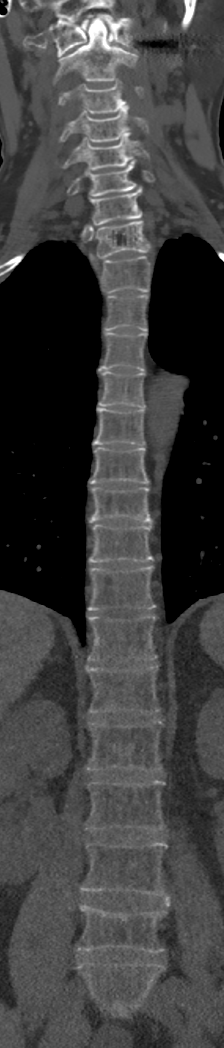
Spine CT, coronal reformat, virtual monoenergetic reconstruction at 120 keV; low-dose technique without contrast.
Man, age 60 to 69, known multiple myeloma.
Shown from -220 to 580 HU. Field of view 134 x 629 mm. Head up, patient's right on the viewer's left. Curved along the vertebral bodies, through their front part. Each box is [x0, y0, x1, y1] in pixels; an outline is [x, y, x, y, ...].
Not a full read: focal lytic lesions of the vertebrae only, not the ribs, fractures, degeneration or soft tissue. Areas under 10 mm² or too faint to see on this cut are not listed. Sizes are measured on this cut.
Levels shown: C1 to L5.
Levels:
C1: [23, 14, 130, 56]; C2: [54, 19, 137, 81]; C3: [59, 79, 143, 112]; C4: [59, 106, 148, 142]; C5: [61, 135, 149, 169]; C6: [67, 161, 154, 195]; C7: [91, 188, 141, 224]; T1: [95, 221, 150, 257]; T2: [100, 256, 150, 292]; T3: [105, 295, 148, 330]; T4: [100, 332, 146, 370]; T5: [98, 372, 144, 408]; T6: [94, 409, 144, 444]; T7: [90, 447, 148, 482]; T8: [90, 488, 151, 521]; T9: [89, 525, 152, 561]; T10: [88, 567, 155, 609]; T11: [87, 616, 157, 660]; T12: [86, 666, 159, 713]; L1: [86, 720, 163, 770]; L2: [86, 781, 165, 830]; L3: [81, 843, 166, 895]; L4: [76, 905, 165, 952]; L5: [78, 963, 165, 1016]
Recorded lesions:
9 by 5 mm lytic lesion, seen as 2 separate areas, of which the first was measured, [99, 54, 110, 65] and [87, 53, 98, 62]. Lytic lesion, 8 by 6 mm, at [105, 178, 116, 188]. Lytic lesion, 10 by 7 mm, at [111, 231, 126, 244]. 6 by 5 mm lytic lesion, at [105, 577, 112, 584]. Lytic lesion, 12 by 7 mm, seen as 2 separate areas, of which the first was measured, [136, 619, 150, 635] and [138, 639, 145, 647]. 7 by 5 mm lytic lesion, at [98, 745, 105, 756]. 14 by 6 mm lytic lesion, seen as 2 separate areas, of which the first was measured, [131, 728, 151, 740] and [134, 740, 141, 754]. Lytic lesion, 6 by 4 mm, at [103, 790, 110, 796]. 8 by 6 mm lytic lesion, at [144, 788, 154, 798].
Summary: nine lytic lesions. The largest measures 14 by 6 mm.